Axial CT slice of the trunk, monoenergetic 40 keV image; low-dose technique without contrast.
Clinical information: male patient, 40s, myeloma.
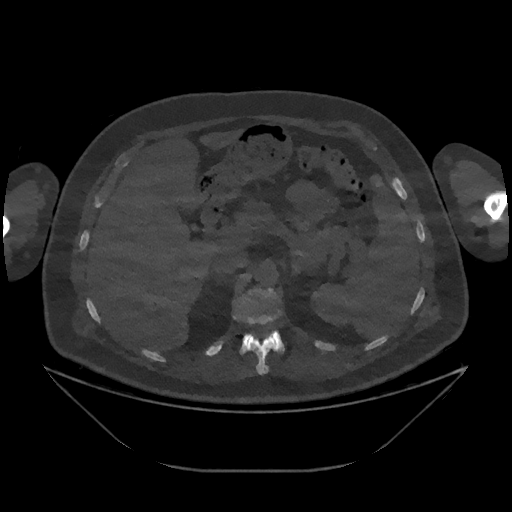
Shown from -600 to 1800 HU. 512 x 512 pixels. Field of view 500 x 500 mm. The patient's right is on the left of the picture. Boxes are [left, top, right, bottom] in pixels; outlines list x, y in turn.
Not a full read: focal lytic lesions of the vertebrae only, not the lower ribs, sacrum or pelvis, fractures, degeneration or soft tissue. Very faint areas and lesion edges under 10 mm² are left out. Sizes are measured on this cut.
Region: thoracic and lumbar spine.
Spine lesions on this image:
No lytic lesion was outlined on this cut.